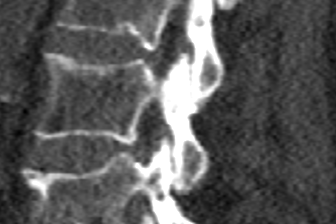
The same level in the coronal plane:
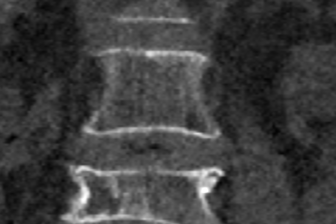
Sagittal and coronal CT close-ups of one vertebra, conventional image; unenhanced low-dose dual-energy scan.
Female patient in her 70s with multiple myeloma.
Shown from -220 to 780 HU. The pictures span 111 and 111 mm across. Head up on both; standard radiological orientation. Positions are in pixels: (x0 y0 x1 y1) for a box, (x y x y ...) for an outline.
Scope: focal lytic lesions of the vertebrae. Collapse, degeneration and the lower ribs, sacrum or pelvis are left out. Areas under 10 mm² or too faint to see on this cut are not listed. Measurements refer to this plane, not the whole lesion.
Lumbar spine.
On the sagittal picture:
Focal osteolytic lesion, 6 x 4 mm, at (49 115 62 131).
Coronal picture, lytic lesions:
Focal osteolytic lesion, 8 x 5 mm, at (186 113 206 131).
Focal osteolytic lesion, 15 x 11 mm, at (85 177 119 214).
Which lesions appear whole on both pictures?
Sagittal (49 115 62 131) matches coronal (186 113 206 131); AP 4 mm, transverse 7 mm, craniocaudal 6 mm.